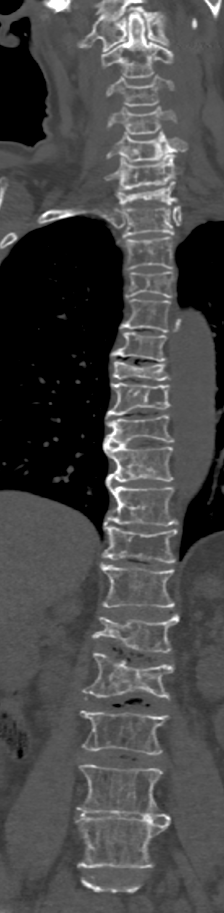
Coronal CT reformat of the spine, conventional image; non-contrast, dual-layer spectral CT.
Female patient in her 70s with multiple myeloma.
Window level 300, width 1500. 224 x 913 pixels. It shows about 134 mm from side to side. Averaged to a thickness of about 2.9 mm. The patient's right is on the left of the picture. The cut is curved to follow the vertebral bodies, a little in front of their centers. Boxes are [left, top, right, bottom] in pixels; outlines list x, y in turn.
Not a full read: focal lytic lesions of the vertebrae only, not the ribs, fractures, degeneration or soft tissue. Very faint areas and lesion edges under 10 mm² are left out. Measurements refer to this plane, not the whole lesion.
The image shows C1 to L5.
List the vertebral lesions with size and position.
| Label | Size on this cut | Position |
|---|---|---|
| osteolytic lesion | 16 by 8 mm, about 40 HU inside | [122, 49, 146, 64] |
| osteolytic lesion | 6 by 4 mm | [146, 123, 154, 129] |
| osteolytic lesion | 9 by 7 mm, about 130 HU inside | [141, 145, 153, 156] |
| osteolytic lesion | 12 by 8 mm, about 50 HU inside | in 2 parts (size of the first), [137, 168, 156, 180] and [128, 170, 135, 183] |
| osteolytic lesion | 11 by 8 mm, about 10 HU inside | in 2 parts (size of the first), [133, 248, 149, 262] and [155, 247, 169, 263] |
| osteolytic lesion | 9 by 6 mm, about 40 HU inside | [135, 276, 145, 288] |
| osteolytic lesion | 14 by 7 mm, about 30 HU inside | in 2 parts (size of the first), [150, 305, 164, 325] and [139, 306, 147, 322] |
| osteolytic lesion | 11 by 8 mm, about 40 HU inside | [125, 337, 139, 352] |
| osteolytic lesion | 11 by 8 mm, about 10 HU inside | [148, 389, 164, 403] |
| osteolytic lesion | 14 by 10 mm, about 30 HU inside | in 2 parts (size of the first), [145, 420, 164, 436] and [137, 423, 141, 433] |
| osteolytic lesion | 7 by 5 mm | [121, 458, 130, 468] |
| osteolytic lesion | 8 by 6 mm | in 3 parts (size of the first), [120, 508, 130, 520], [129, 493, 139, 505] and [152, 507, 159, 517] |
| osteolytic lesion | 31 by 13 mm, about 20 HU inside | outline [159, 535, 164, 536, 164, 549, 159, 555, 153, 556, 141, 552, 131, 553, 127, 549, 121, 549, 119, 552, 115, 551, 119, 541, 115, 539, 116, 537, 125, 539, 123, 541, 124, 542, 130, 542, 135, 536, 152, 538] |
| osteolytic lesion | 17 by 9 mm, about 20 HU inside | [115, 573, 130, 600] |
| osteolytic lesion | 6 by 4 mm | [121, 631, 130, 637] |
| osteolytic lesion | 14 by 8 mm, about 30 HU inside | [149, 626, 162, 646] |
| osteolytic lesion | 17 by 8 mm, about 30 HU inside | [101, 665, 113, 693] |
| osteolytic lesion | 8 by 5 mm | in 2 parts (size of the first), [149, 680, 160, 688] and [119, 683, 126, 689] |
| osteolytic lesion | 21 by 15 mm, about 0 HU inside | in 5 parts (size of the first), [97, 717, 123, 745], [134, 726, 149, 742], [119, 730, 130, 745], [128, 717, 138, 725] and [89, 735, 94, 744] |
| osteolytic lesion | 24 by 9 mm, about 10 HU inside | in 2 parts (size of the first), [135, 772, 149, 811] and [103, 771, 108, 779] |
| osteolytic lesion | 9 by 4 mm | [88, 826, 95, 840] |
| osteolytic lesion | 7 by 5 mm | [98, 849, 106, 859] |